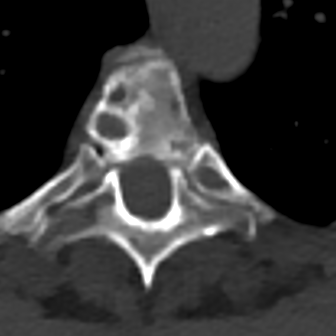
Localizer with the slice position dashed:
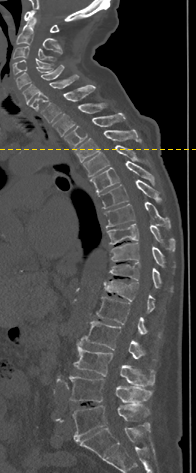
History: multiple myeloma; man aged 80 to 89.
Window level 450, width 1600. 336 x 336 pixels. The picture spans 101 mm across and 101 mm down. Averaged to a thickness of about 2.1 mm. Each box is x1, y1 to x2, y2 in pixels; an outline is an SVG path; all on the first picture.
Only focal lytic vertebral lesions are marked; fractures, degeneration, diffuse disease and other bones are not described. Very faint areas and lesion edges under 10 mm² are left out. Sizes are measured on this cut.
First image: spine CT, axial close-up, monoenergetic 40 keV image; low-dose technique without contrast.
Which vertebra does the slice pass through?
The slice cuts parts of T4 and T5.
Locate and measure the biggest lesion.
Lytic lesion, 10 by 7 mm, at x1=96 y1=114 x2=124 y2=136.
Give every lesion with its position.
- Lytic lesion, 10 by 7 mm, at x1=96 y1=114 x2=124 y2=136.
- Lytic lesion, 5 by 3 mm, at x1=109 y1=88 x2=124 y2=100.